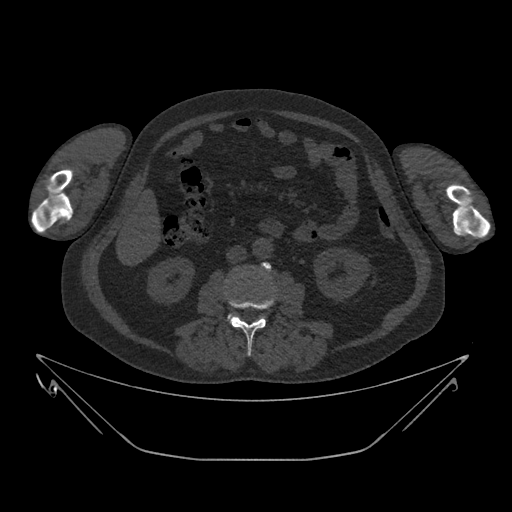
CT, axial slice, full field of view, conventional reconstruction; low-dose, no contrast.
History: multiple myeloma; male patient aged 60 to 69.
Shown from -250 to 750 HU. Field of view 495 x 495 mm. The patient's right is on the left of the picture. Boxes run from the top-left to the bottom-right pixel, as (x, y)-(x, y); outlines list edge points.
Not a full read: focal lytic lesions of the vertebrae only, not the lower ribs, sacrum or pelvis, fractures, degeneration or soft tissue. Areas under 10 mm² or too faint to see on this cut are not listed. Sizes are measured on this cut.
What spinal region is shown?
The slice lies in the lumbar spine.
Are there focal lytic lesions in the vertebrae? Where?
No focal lytic lesion is marked on this image.